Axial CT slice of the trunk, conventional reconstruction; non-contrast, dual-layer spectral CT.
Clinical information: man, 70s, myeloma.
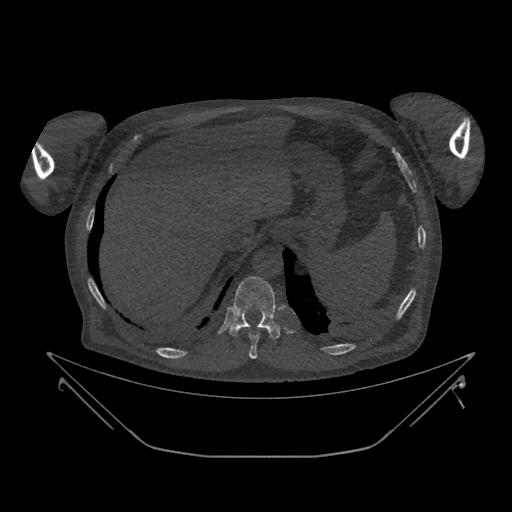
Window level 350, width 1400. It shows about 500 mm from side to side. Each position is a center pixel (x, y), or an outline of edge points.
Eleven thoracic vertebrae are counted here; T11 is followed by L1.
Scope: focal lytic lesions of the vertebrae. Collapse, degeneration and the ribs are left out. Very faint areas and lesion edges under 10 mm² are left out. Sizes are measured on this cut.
The slice lies in the thoracic spine.
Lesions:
No lytic lesion is recorded on this cut.